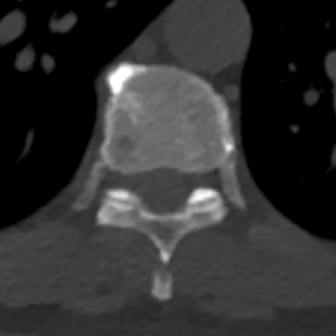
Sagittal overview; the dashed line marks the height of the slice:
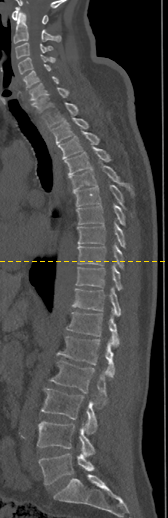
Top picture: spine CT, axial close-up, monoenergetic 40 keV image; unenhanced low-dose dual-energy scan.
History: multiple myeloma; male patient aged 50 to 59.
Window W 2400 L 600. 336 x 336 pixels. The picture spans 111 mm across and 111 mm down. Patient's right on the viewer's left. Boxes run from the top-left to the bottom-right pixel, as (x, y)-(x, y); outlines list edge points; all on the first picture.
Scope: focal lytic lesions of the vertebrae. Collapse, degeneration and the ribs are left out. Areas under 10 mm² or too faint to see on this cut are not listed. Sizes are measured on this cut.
Levels in the slice: T8, T9 and T10.
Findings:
| Label | Size on this cut | Position |
|---|---|---|
| lytic lesion | 6 by 4 mm | (116, 136)-(133, 149) |
| lytic lesion | 8 by 5 mm | (152, 222)-(171, 238) |